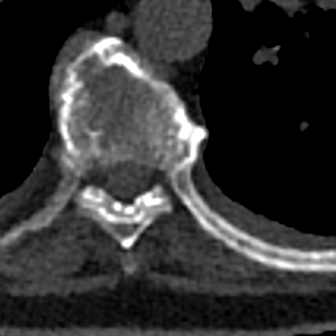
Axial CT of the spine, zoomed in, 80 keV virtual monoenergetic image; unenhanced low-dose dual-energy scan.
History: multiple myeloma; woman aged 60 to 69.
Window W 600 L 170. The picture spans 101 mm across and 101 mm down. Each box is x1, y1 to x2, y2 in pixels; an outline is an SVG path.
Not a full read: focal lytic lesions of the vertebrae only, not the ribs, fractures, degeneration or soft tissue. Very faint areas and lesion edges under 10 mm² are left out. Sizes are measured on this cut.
Thoracic spine.
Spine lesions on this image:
| Finding | Size | Location |
|---|---|---|
| lytic lesion | 2.4 x 1.6 cm | outline M87 60L95 62L92 67L94 75L119 66L135 82L133 92L139 101L125 131L109 134L101 120L93 128L90 127L89 92L83 72Z |